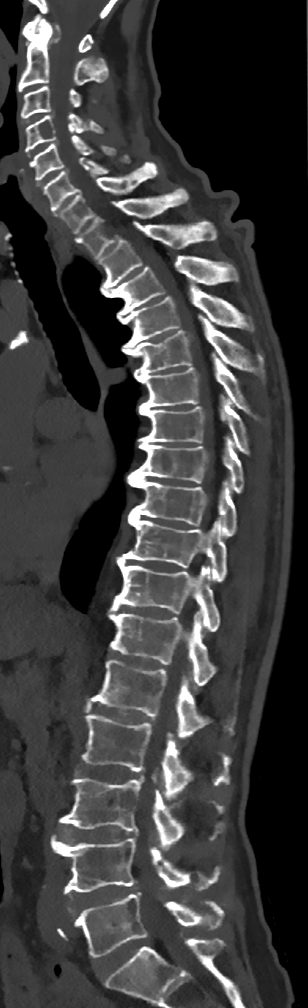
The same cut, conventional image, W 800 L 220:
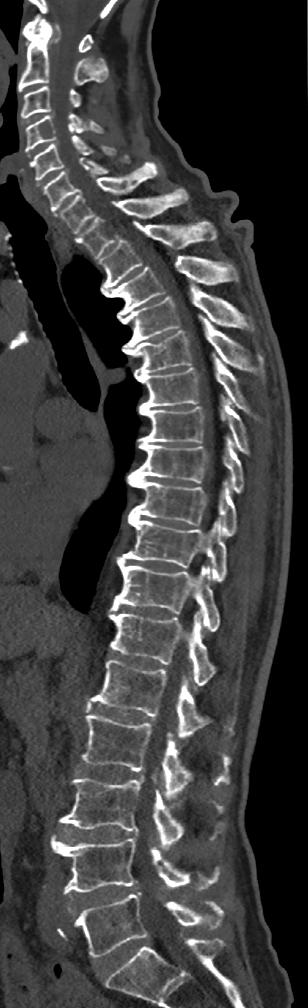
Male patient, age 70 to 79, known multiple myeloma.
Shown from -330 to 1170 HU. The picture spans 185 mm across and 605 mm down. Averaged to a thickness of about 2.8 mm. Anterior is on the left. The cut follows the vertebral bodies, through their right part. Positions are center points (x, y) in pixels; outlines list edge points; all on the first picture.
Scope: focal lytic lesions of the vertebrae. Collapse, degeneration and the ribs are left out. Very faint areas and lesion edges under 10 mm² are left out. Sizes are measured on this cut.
Top picture: spine CT, sagittal reformat, 40 keV virtual monoenergetic image; low-dose technique without contrast.
The image shows C1 to L5.
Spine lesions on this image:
8 by 3 mm focal osteolytic lesion, at center (44, 99). Focal osteolytic lesion, 11 by 8 mm, at center (45, 129). Focal osteolytic lesion, 5 by 3 mm, at center (51, 155). 5 by 4 mm focal osteolytic lesion, at center (60, 183). Focal osteolytic lesion, 8 by 6 mm, at center (79, 211). 12 by 6 mm focal osteolytic lesion, at center (166, 461).
Total: six focal osteolytic lesions.